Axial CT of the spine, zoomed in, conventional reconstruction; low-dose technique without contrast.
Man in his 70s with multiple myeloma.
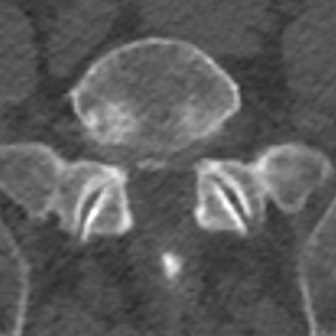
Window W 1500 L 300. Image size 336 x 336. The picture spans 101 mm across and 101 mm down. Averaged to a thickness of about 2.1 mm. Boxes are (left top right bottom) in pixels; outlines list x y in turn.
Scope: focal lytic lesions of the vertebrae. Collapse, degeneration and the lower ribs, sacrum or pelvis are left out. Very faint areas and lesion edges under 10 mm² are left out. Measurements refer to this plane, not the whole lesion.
Region: lumbar spine.
The slice passes through L5.
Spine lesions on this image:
No lytic lesion was outlined on this cut.